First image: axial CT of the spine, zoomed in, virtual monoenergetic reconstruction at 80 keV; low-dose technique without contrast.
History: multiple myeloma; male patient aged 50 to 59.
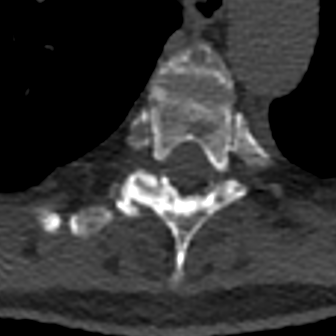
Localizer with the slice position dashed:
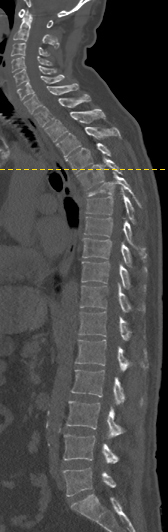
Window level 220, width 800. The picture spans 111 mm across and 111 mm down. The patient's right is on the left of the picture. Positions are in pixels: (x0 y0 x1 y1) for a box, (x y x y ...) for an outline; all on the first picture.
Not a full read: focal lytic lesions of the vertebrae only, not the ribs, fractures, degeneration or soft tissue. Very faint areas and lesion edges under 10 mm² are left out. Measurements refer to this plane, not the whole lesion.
Levels in the slice: T4, T5 and T6.
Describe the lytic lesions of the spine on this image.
Focal lytic lesion, 0.5 x 0.4 cm, at (193 50 206 64). Focal lytic lesion, 0.9 x 0.5 cm, at (190 121 215 135).
Total: two focal lytic lesions. The largest measures 0.9 x 0.5 cm.